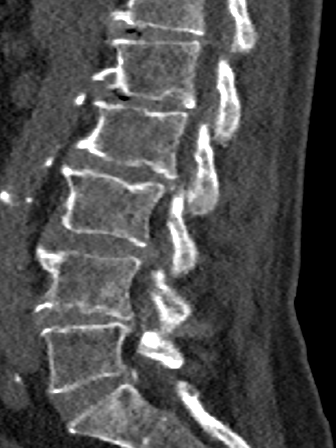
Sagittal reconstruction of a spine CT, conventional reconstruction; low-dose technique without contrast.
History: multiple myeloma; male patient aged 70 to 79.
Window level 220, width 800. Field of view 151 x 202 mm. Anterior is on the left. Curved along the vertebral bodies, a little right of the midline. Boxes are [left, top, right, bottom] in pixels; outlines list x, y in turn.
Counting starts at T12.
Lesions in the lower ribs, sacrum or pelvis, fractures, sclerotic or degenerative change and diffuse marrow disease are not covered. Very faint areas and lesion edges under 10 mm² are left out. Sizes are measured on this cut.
Vertebrae in view: T12 to L5.
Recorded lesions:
8 mm osteolytic lesion, at [106, 326, 118, 341].
In all, one osteolytic lesion on this image.